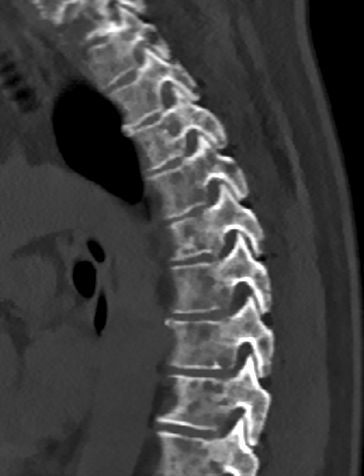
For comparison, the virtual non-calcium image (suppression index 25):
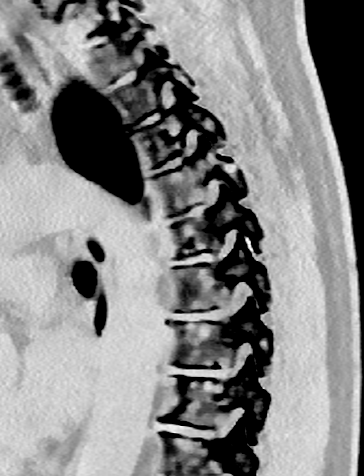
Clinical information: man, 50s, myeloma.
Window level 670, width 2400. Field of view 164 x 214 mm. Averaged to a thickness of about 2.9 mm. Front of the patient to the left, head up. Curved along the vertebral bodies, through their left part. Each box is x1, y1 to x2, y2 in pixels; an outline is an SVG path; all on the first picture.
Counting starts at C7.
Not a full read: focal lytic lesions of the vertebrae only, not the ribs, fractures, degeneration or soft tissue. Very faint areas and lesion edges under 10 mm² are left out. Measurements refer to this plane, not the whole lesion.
Top picture: sagittal CT reformat of the spine, 40 keV virtual monoenergetic image; non-contrast, dual-layer spectral CT.
Vertebrae in view: C7 to T10.
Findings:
Focal osteolytic lesion, 31 x 22 mm, seen as 2 separate areas, of which the first was measured, outline M80 16L89 20H92L94 16L99 17L93 20L94 26L83 33L77 44L83 46L89 44L92 39L100 38L97 43L84 49L91 58L88 60V68L98 80L96 83H89L86 76L79 70L69 51L70 47L55 44L52 37L63 36L69 30L73 20Z and x1=42 y1=6 x2=55 y2=9. 5 x 4 mm focal osteolytic lesion, at x1=149 y1=32 x2=157 y2=43. 4 x 3 mm focal osteolytic lesion, at x1=147 y1=93 x2=154 y2=100. Focal osteolytic lesion, 9 x 6 mm, seen as 2 separate areas, of which the first was measured, x1=161 y1=121 x2=179 y2=135 and x1=154 y1=137 x2=168 y2=156. 5 x 3 mm focal osteolytic lesion, seen as 2 separate areas, of which the first was measured, x1=171 y1=173 x2=181 y2=180 and x1=188 y1=173 x2=195 y2=181. 8 x 5 mm focal osteolytic lesion, at x1=189 y1=189 x2=203 y2=202. 5 x 4 mm focal osteolytic lesion, at x1=184 y1=226 x2=194 y2=236. 5 x 3 mm focal osteolytic lesion, at x1=195 y1=242 x2=204 y2=248. Focal osteolytic lesion, 18 x 9 mm, outline M200 270H204L205 274L212 278L214 282L207 291L208 294L214 296V298L209 301V308H193L194 300L208 301L210 299L200 293L203 286V282L197 279Z. Focal osteolytic lesion, 7 x 5 mm, at x1=197 y1=327 x2=209 y2=339. 5 x 4 mm focal osteolytic lesion, at x1=219 y1=358 x2=229 y2=367. 10 x 5 mm focal osteolytic lesion, seen as 2 separate areas, of which the first was measured, x1=188 y1=401 x2=210 y2=412 and x1=204 y1=382 x2=222 y2=393. 8 x 5 mm focal osteolytic lesion, at x1=176 y1=439 x2=190 y2=450. Focal osteolytic lesion, partly visible, seen as 2 separate areas, x1=201 y1=462 x2=218 y2=475 and x1=195 y1=444 x2=205 y2=456.
Summary: 14 focal osteolytic lesions.